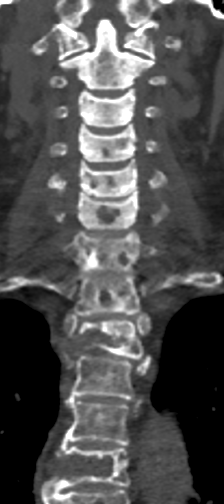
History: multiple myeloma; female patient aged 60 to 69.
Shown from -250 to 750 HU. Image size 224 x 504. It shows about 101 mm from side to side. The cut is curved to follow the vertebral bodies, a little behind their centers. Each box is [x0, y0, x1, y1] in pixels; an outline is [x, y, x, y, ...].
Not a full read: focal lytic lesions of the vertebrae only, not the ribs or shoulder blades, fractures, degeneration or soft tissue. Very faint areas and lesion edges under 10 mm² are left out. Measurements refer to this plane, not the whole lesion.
Coronal reconstruction of a spine CT, conventional image; unenhanced low-dose dual-energy scan.
Vertebrae in view: C1 to T6.
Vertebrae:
C1: [31, 20, 180, 59]
C2: [50, 19, 166, 89]
C3: [55, 89, 158, 126]
C4: [50, 124, 156, 162]
C5: [48, 160, 166, 196]
C6: [56, 191, 167, 228]
C7: [69, 232, 158, 271]
T1: [74, 276, 141, 315]
T2: [77, 320, 143, 358]
T3: [71, 356, 134, 399]
T4: [64, 401, 128, 444]
T5: [49, 446, 129, 487]
T6: [44, 485, 128, 503]
Findings:
[{"label": "lytic lesion", "size": "10 x 6 mm", "location": "[98, 209, 119, 222]"},
{"label": "lytic lesion", "size": "5 x 3 mm", "location": "[119, 254, 127, 264]"},
{"label": "lytic lesion", "size": "6 x 5 mm", "location": "in 2 parts (size of the first), [99, 290, 110, 303] and [85, 284, 92, 296]"},
{"label": "lytic lesion", "size": "19 x 7 mm", "location": "outline [86, 330, 99, 330, 114, 339, 122, 341, 118, 342, 116, 345, 108, 345, 99, 341, 83, 344, 81, 342, 81, 336]", "density": "attenuation near 80 HU"},
{"label": "lytic lesion", "size": "8 x 7 mm", "location": "in 2 parts (size of the first), [81, 361, 96, 378] and [118, 384, 127, 392]", "density": "attenuation near 70 HU"},
{"label": "lytic lesion", "size": "4 x 4 mm", "location": "in 2 parts (size of the first), [109, 425, 118, 433] and [114, 411, 121, 421]"},
{"label": "lytic lesion", "size": "24 x 11 mm", "location": "outline [75, 454, 97, 459, 109, 456, 112, 459, 110, 474, 63, 476, 61, 474, 61, 463, 59, 460]", "density": "attenuation near 50 HU"}]